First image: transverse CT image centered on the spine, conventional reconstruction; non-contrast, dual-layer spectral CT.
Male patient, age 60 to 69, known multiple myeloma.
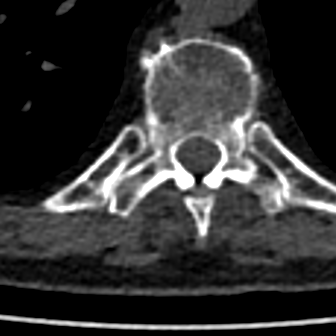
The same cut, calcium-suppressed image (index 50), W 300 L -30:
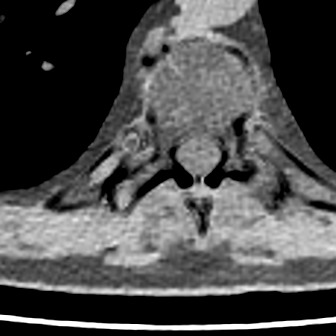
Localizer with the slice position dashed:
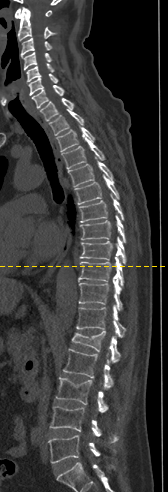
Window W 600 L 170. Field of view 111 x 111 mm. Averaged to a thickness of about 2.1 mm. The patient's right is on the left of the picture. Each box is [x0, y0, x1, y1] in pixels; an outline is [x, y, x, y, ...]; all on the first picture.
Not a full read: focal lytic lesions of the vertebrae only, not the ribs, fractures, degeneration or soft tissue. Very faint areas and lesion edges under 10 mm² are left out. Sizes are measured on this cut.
Levels in the slice: T9 and T10.
T10 lies at [110, 37, 282, 214].
Spine lesions on this image:
15 x 9 mm lytic lesion, at [178, 45, 221, 71].
Summary: one lytic lesion.